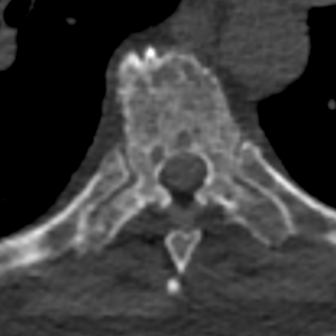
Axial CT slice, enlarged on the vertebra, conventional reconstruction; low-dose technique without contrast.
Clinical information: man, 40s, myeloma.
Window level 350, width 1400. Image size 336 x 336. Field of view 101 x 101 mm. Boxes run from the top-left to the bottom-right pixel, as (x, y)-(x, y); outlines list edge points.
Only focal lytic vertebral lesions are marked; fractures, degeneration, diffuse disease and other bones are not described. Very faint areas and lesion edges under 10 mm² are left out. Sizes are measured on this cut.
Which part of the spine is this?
The slice lies in the thoracic spine.
The vertebra's cross-section is at (77, 48)-(287, 252).
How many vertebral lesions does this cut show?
Four focal lytic lesions.
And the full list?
8 x 5 mm focal lytic lesion, at (152, 68)-(174, 86).
5 x 3 mm focal lytic lesion, at (152, 146)-(163, 161).
6 x 4 mm focal lytic lesion, at (175, 131)-(190, 148).
7 x 3 mm focal lytic lesion, at (184, 65)-(200, 86).